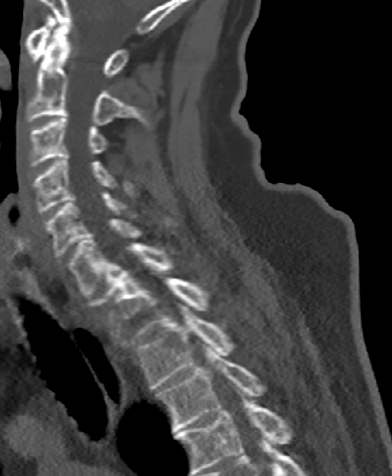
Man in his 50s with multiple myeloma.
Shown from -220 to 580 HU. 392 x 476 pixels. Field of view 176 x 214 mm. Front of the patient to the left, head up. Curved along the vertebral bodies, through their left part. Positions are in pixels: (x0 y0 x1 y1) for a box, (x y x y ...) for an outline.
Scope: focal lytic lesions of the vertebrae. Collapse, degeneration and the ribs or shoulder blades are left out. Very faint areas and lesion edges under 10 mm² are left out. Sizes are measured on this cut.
Sagittal CT reformat of the spine, virtual monoenergetic reconstruction at 120 keV; non-contrast, dual-layer spectral CT.
Vertebrae in view: C1 to T5.
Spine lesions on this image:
10 x 8 mm focal osteolytic lesion, at (43 79 61 96). Focal osteolytic lesion, 6 x 3 mm, in 2 parts (size of the first), (55 220 62 231) and (59 235 69 247). Focal osteolytic lesion, 48 x 27 mm, in 4 parts (size of the first), outline (125 299 143 300 136 301 134 306 121 314 110 310 108 315 101 319 115 343 123 348 128 348 135 342 140 343 144 331 154 324 159 324 166 333 179 335 180 341 186 348 177 353 173 347 164 347 164 337 158 335 146 343 131 346 139 357 145 376 144 381 141 381 140 370 134 365 133 360 123 349 110 343 103 330 88 314 88 309 92 307 101 304 115 305), outline (159 302 166 302 168 305 161 306 159 311 154 314 155 318 145 322 129 339 125 339 120 335 122 332 121 321 128 320 138 311 156 308), outline (81 263 85 263 87 265 85 269 93 275 105 277 106 287 102 297 92 299 92 294 98 285 95 282 84 281 84 276 79 273 78 268) and (125 268 158 293). Focal osteolytic lesion, 10 x 8 mm, at (195 436 214 456). Partly shown focal osteolytic lesion, at (224 468 254 475).
Summary: five focal osteolytic lesions.